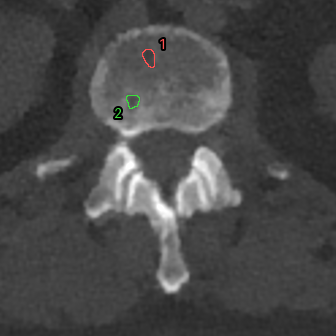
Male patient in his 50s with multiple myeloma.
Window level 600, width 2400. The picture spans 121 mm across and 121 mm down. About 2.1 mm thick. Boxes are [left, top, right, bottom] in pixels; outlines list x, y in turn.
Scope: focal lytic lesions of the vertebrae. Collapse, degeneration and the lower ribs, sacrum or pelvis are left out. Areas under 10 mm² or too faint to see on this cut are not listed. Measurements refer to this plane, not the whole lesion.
Axial CT of the spine, zoomed in, 40 keV virtual monoenergetic image; non-contrast, dual-layer spectral CT.
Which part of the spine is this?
Lumbar spine.
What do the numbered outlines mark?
1. 6 x 4 mm focal osteolytic lesion, at [143, 50, 153, 66].
2. 5 x 4 mm focal osteolytic lesion, at [127, 96, 138, 107].